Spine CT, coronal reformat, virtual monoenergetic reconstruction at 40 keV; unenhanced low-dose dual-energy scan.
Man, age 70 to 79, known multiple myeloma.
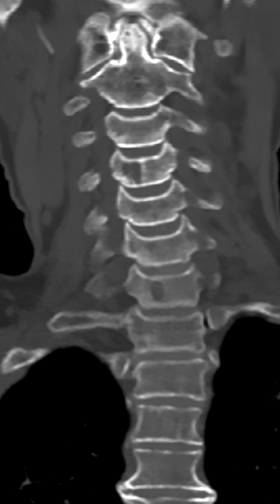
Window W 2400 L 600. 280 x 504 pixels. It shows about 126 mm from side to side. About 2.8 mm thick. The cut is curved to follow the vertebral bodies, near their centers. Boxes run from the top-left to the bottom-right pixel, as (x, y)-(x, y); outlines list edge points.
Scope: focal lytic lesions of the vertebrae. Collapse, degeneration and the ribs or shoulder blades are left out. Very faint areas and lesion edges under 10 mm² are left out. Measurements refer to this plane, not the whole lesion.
Levels shown: C1 to T5.
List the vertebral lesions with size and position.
[{"label": "lytic lesion", "size": "5 x 4 mm", "location": "(95, 44)-(104, 53)"},
{"label": "lytic lesion", "size": "14 x 8 mm", "location": "(126, 68)-(144, 96)"},
{"label": "lytic lesion", "size": "10 x 7 mm", "location": "(122, 163)-(140, 180)"},
{"label": "lytic lesion", "size": "8 x 5 mm", "location": "(151, 282)-(161, 299)"}]